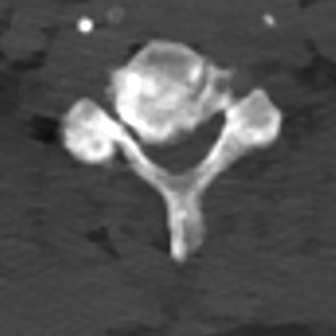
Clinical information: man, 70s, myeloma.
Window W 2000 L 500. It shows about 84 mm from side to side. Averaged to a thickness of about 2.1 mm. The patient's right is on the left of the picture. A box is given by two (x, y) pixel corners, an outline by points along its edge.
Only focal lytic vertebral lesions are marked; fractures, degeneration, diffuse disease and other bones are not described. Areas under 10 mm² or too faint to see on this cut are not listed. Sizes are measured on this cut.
Axial CT slice, enlarged on the vertebra, 40 keV virtual monoenergetic image; low-dose, no contrast.
Region: cervical spine.
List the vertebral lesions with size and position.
No lytic lesion was outlined on this cut.